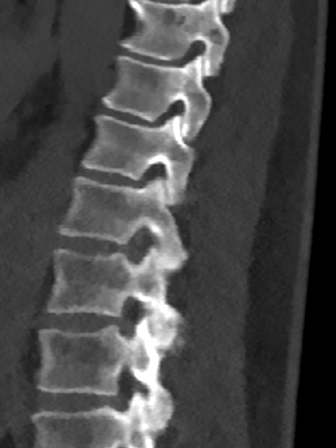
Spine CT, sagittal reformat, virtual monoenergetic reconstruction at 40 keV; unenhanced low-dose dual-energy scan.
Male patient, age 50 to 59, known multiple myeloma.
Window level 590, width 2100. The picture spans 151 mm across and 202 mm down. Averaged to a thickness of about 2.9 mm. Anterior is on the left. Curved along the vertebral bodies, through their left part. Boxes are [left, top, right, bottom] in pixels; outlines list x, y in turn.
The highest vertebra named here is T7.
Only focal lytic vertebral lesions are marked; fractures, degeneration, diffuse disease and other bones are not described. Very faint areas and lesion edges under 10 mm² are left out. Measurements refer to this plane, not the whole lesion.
The image shows T7 to L2.
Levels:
T7: [221, 0, 235, 12]
T8: [122, 0, 229, 75]
T9: [104, 55, 211, 139]
T10: [82, 115, 194, 203]
T11: [58, 177, 187, 269]
T12: [47, 246, 181, 348]
L1: [39, 317, 172, 429]
L2: [32, 393, 153, 447]
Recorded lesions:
6 x 5 mm osteolytic lesion, at [162, 10, 174, 20].